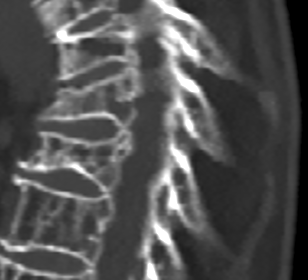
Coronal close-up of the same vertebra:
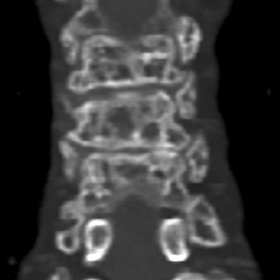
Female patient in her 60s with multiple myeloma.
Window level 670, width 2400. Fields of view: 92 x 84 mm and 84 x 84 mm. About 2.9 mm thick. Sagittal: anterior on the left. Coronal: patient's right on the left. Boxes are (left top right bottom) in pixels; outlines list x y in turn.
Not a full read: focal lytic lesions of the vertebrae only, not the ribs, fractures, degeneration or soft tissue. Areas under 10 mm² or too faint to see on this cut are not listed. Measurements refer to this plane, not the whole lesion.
Two enlarged CT reformats of a vertebra, sagittal then coronal, virtual monoenergetic reconstruction at 40 keV; low-dose, no contrast.
Thoracic spine.
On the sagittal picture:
[{"label": "lytic lesion", "size": "13 x 5 mm", "location": "outline (87 38 107 38 111 44 120 44 121 53 92 55 80 48 80 42)"},
{"label": "lytic lesion", "size": "11 x 6 mm", "location": "outline (109 86 114 87 116 101 130 106 127 116 122 119 110 111 106 104 106 89)"},
{"label": "lytic lesion", "size": "5 x 3 mm", "location": "(73 146 88 157)"},
{"label": "lytic lesion", "size": "15 x 11 mm", "location": "seen as 3 separate areas, of which the first was measured, outline (69 201 73 203 72 223 66 226 61 222 56 232 60 238 65 234 70 235 77 246 72 249 67 245 43 242 41 236 53 226 54 220 63 213), outline (30 189 39 190 47 195 36 215 30 219 33 235 28 239 20 239 18 229) and (83 213 95 233)"}]
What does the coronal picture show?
[{"label": "lytic lesion", "size": "6 x 4 mm", "location": "(79 15 98 28)"},
{"label": "lytic lesion", "size": "6 x 3 mm", "location": "(144 65 162 76)"},
{"label": "lytic lesion", "size": "10 x 6 mm", "location": "seen as 2 separate areas, of which the first was measured, outline (116 107 124 108 130 115 133 129 127 137 122 136 121 130 108 120 108 114) and (144 123 157 140)"},
{"label": "lytic lesion", "size": "7 x 3 mm", "location": "(121 165 143 176)"},
{"label": "lytic lesion", "size": "5 x 3 mm", "location": "(170 183 181 200)"}]
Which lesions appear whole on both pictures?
The lesion at (80 38 121 55) (sagittal) is the one at (144 65 162 76) (coronal): 12 mm front to back, 6 mm side to side, 5 mm tall.